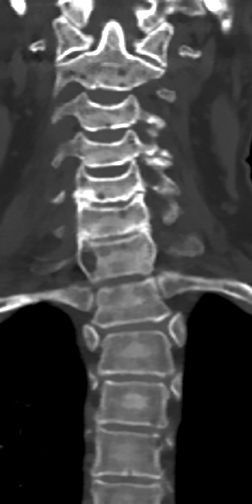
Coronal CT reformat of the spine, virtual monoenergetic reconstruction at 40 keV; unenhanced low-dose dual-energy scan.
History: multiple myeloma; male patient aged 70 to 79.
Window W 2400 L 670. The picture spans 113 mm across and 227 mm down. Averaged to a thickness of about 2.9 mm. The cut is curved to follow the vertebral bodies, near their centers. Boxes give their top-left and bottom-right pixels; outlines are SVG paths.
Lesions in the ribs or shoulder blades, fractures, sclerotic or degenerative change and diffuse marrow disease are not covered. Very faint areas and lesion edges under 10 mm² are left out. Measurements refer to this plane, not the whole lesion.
Levels shown: C1 to T5.
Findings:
14 mm focal osteolytic lesion, at x1=82 y1=241 x2=95 y2=271. Focal osteolytic lesion, 5 mm, at x1=150 y1=439 x2=160 y2=447.
Summary: two focal osteolytic lesions. Largest: 14 mm.